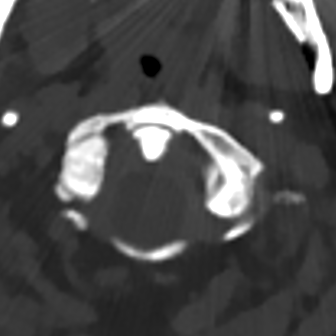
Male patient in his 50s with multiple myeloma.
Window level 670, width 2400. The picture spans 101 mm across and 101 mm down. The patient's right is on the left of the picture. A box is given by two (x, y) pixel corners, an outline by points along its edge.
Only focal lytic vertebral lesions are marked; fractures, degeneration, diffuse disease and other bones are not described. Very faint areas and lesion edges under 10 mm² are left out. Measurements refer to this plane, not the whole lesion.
Axial CT slice, enlarged on the vertebra, virtual monoenergetic reconstruction at 40 keV; low-dose technique without contrast.
The slice cuts parts of C1 and C2.
Findings:
No lytic lesion is recorded on this cut.